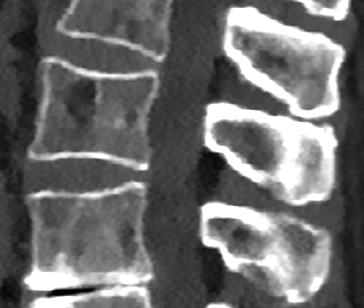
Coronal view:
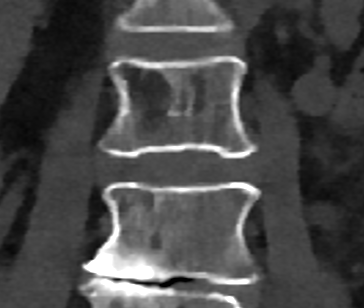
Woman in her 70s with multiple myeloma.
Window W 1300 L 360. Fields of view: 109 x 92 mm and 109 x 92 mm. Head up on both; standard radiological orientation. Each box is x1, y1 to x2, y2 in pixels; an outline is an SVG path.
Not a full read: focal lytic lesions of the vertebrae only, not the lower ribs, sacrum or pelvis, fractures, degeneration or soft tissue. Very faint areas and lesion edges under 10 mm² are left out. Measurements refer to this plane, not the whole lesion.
Two enlarged CT reformats of a vertebra, sagittal then coronal, virtual monoenergetic reconstruction at 40 keV; unenhanced low-dose dual-energy scan.
The pictures show the thoracic and lumbar spine.
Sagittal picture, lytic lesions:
[{"label": "focal lytic lesion", "size": "16 mm", "location": "x1=54 y1=78 x2=94 y2=132"},
{"label": "focal lytic lesion", "size": "12 mm", "location": "x1=244 y1=130 x2=270 y2=167"},
{"label": "focal lytic lesion", "size": "16 mm", "location": "x1=118 y1=210 x2=136 y2=263"}]
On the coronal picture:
[{"label": "focal lytic lesion", "size": "22 mm", "location": "in 2 parts (size of the first), x1=124 y1=66 x2=170 y2=133 and x1=193 y1=74 x2=205 y2=113"},
{"label": "focal lytic lesion", "size": "8 mm", "location": "in 2 parts (size of the first), x1=113 y1=189 x2=131 y2=216 and x1=143 y1=194 x2=153 y2=208"},
{"label": "focal lytic lesion", "size": "6 mm", "location": "x1=151 y1=231 x2=161 y2=249"}]